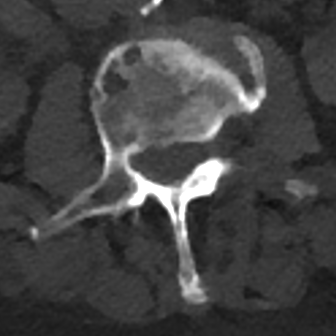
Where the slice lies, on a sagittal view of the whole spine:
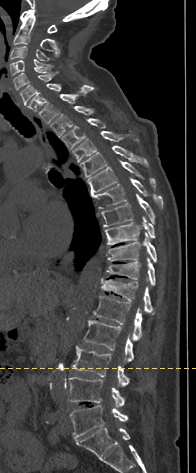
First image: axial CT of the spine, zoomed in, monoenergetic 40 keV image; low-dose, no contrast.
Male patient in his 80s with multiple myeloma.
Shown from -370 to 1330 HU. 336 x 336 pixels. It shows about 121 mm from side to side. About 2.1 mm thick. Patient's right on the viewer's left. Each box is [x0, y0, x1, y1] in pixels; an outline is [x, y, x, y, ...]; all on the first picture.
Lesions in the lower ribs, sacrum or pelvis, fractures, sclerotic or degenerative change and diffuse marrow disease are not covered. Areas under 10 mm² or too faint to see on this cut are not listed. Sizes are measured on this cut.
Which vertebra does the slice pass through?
The slice passes through L3.
The vertebra's cross-section is at [30, 41, 297, 301].
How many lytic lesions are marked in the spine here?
Two focal osteolytic lesions.
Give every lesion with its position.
Focal osteolytic lesion, 10 x 8 mm, at [103, 70, 128, 95].
Focal osteolytic lesion, 8 x 5 mm, at [125, 47, 140, 65].